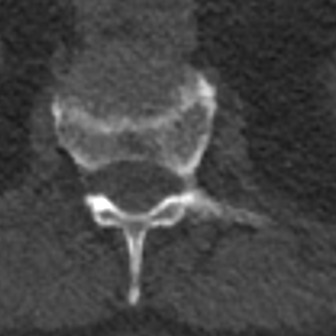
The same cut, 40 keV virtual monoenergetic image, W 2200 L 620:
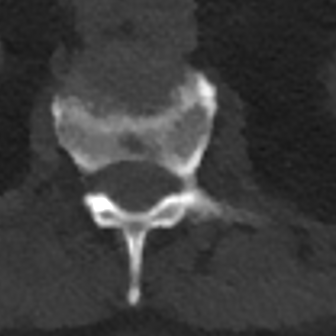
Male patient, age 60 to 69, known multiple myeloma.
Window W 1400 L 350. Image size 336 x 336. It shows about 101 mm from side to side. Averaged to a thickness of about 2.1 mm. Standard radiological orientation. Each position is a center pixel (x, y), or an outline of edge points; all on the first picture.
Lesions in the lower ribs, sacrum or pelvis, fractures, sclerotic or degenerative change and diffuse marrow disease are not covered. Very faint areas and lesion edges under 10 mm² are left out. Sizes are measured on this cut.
Top picture: transverse CT image centered on the spine, conventional image; low-dose, no contrast.
Lumbar spine.
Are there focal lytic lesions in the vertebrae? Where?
Osteolytic lesion, 1.1 x 0.5 cm, at center (137, 145).
In all, one osteolytic lesion on this image.